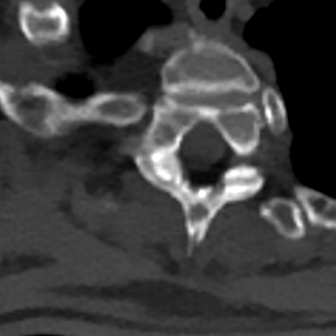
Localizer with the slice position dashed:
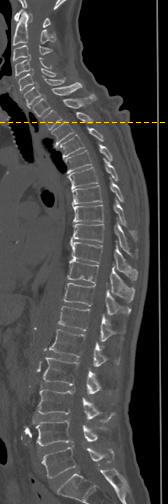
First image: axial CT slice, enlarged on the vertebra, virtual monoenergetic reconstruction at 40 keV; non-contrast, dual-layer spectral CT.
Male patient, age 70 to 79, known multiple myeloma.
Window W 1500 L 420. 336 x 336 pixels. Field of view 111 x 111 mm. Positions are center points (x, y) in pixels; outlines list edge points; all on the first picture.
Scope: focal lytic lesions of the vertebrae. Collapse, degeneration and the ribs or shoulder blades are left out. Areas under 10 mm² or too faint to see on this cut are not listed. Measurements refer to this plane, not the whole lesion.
Levels in the slice: T1, T2 and T3.
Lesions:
No focal lytic lesion is marked on this image.